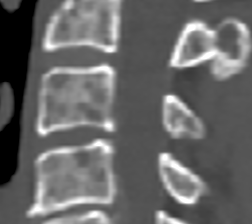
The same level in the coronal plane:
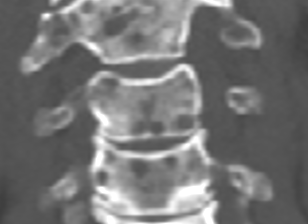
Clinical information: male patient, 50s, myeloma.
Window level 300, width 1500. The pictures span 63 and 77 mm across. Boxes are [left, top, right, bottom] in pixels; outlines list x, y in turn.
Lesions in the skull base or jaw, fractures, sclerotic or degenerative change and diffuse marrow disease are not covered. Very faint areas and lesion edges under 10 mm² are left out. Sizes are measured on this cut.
Sagittal and coronal CT close-ups of one vertebra, conventional reconstruction; unenhanced low-dose dual-energy scan.
The pictures show the cervical spine.
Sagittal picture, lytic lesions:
[{"label": "osteolytic lesion", "size": "7 mm", "location": "[78, 103, 100, 121]"},
{"label": "osteolytic lesion", "size": "4 mm", "location": "[77, 151, 88, 166]"}]
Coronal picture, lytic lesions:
[{"label": "osteolytic lesion", "size": "9 mm", "location": "[104, 11, 133, 34]"},
{"label": "osteolytic lesion", "size": "8 mm", "location": "[132, 122, 162, 133]"},
{"label": "osteolytic lesion", "size": "4 mm", "location": "[175, 114, 189, 128]"},
{"label": "osteolytic lesion", "size": "5 mm", "location": "[131, 160, 146, 178]"}]
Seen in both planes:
The lesion at [78, 103, 100, 121] (sagittal) is the one at [132, 122, 162, 133] (coronal): 6 mm front to back, 8 mm side to side, 5 mm tall.
Sagittal [77, 151, 88, 166] matches coronal [131, 160, 146, 178]; AP 3 mm, transverse 4 mm, craniocaudal 5 mm.